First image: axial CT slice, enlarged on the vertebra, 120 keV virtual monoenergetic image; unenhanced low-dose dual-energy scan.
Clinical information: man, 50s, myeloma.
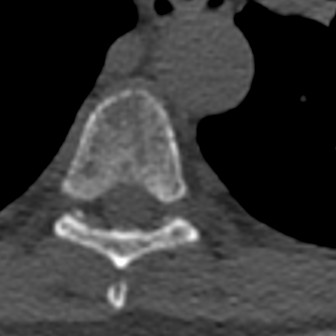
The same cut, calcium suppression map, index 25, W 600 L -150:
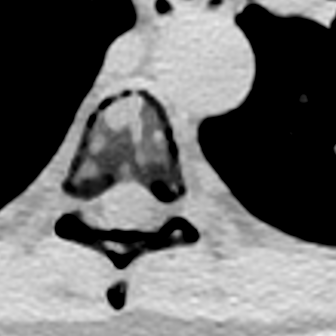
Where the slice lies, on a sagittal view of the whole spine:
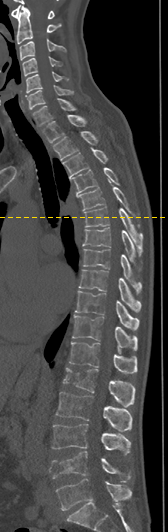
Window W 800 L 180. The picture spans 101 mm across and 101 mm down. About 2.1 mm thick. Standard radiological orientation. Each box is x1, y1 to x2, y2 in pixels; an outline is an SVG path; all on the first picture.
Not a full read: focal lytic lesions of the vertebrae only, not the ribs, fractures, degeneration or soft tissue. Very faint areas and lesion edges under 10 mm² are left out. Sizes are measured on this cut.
Levels in the slice: T5 and T6.
T6 lies at x1=55 y1=91 x2=199 y2=267.
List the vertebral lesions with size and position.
Focal lytic lesion, 5 x 4 mm, at x1=80 y1=162 x2=94 y2=176. Focal lytic lesion, 13 x 11 mm, at x1=105 y1=95 x2=141 y2=139.
In all, two focal lytic lesions on this image. The largest measures 13 x 11 mm.